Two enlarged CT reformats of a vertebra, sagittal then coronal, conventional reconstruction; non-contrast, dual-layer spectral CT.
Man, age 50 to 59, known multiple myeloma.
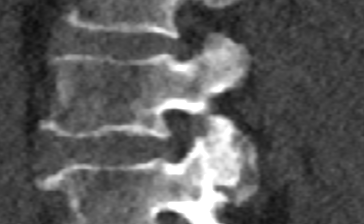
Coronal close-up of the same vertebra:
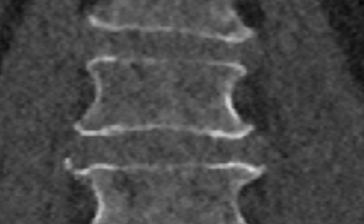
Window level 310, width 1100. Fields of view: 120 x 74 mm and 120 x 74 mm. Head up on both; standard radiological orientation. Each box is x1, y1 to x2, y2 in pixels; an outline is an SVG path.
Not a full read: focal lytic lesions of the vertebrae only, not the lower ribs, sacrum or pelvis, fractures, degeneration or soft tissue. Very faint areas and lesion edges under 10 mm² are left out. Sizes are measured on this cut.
Lumbar spine.
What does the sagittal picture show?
- Osteolytic lesion, partly visible, at x1=80 y1=0 x2=97 y2=19.
- Osteolytic lesion, 2.3 x 1.4 cm, at x1=74 y1=62 x2=140 y2=104; attenuation near 80 HU.
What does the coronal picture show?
Osteolytic lesion, 1.8 x 1.4 cm, at x1=95 y1=62 x2=145 y2=103; attenuation near 80 HU.
Osteolytic lesion, 0.9 x 0.7 cm, outline M132 182L143 183L147 186L136 199L134 206L128 205V192L121 189Z.
Osteolytic lesion, 1.1 x 0.5 cm, at x1=190 y1=180 x2=218 y2=202.
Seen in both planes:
Sagittal x1=74 y1=62 x2=140 y2=104 matches coronal x1=95 y1=62 x2=145 y2=103; AP 22 mm, transverse 17 mm, craniocaudal 14 mm.